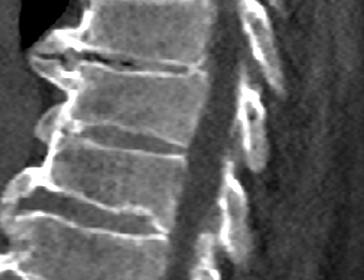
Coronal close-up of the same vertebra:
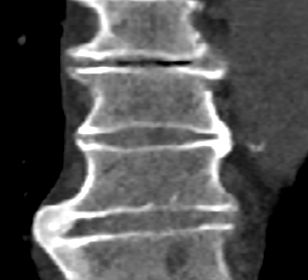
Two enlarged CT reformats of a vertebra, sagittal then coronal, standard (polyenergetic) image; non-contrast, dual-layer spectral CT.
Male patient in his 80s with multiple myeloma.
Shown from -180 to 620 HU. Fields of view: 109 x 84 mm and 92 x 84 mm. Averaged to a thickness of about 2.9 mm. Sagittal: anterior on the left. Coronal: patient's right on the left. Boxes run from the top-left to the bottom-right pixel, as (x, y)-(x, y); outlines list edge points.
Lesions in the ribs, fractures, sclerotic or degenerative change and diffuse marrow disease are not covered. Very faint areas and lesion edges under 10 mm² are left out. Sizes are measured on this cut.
Region: thoracic spine.
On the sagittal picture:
No lytic lesion is recorded on this cut.
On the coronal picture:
- Lytic lesion, 1.1 x 0.7 cm, at (164, 241)-(188, 276).